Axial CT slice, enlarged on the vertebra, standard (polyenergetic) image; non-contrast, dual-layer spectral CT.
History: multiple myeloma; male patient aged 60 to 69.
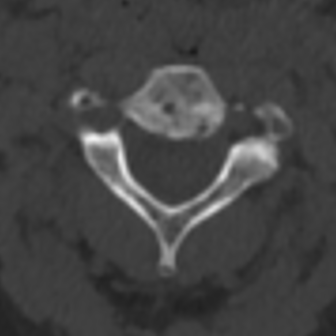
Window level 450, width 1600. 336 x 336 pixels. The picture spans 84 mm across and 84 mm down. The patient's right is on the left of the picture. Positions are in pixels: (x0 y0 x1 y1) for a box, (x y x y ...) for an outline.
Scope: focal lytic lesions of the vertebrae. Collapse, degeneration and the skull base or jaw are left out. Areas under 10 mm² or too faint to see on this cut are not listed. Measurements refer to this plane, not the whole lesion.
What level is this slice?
Level: C2.
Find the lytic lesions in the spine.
No focal lytic lesion is marked on this image.